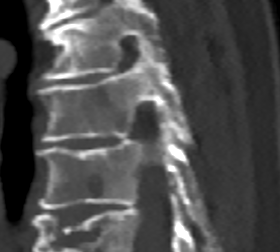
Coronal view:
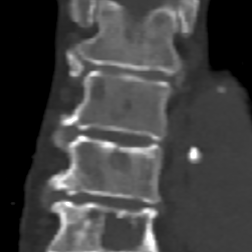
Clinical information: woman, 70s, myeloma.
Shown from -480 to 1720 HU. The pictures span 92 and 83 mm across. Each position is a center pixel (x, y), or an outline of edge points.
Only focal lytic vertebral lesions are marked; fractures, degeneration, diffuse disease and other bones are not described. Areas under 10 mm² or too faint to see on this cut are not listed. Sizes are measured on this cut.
Spine CT, one level in sagittal and coronal reformats, monoenergetic 40 keV image; unenhanced low-dose dual-energy scan.
Thoracic spine.
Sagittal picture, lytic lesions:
7 x 5 mm focal lytic lesion, at center (100, 95). Focal lytic lesion, 5 x 4 mm, at center (120, 123). 8 x 4 mm focal lytic lesion, at center (95, 184). Focal lytic lesion, partly visible, outline (96, 227) (99, 227) (99, 235) (93, 241) (82, 242) (77, 247) (62, 247) (57, 251) (50, 245) (60, 229) (64, 234) (69, 235) (74, 231) (90, 231).
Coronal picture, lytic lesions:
Focal lytic lesion, 7 x 4 mm, at center (97, 89). Focal lytic lesion, 6 x 5 mm, at center (116, 160). Partly visible focal lytic lesion, seen as 2 separate areas, outline (106, 213) (125, 218) (131, 225) (136, 225) (141, 219) (145, 219) (145, 229) (135, 248) (128, 251) (116, 251) (102, 245) and center (92, 216).
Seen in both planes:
The lesion at center (100, 95) (sagittal) is the one at center (97, 89) (coronal): 5 mm front to back, 5 mm side to side, 6 mm tall.